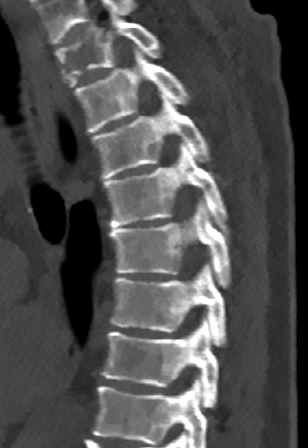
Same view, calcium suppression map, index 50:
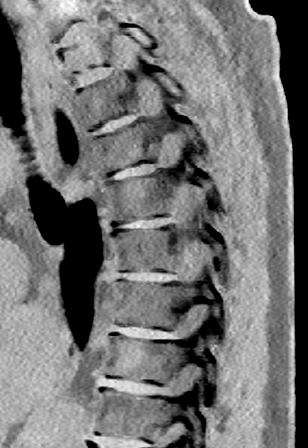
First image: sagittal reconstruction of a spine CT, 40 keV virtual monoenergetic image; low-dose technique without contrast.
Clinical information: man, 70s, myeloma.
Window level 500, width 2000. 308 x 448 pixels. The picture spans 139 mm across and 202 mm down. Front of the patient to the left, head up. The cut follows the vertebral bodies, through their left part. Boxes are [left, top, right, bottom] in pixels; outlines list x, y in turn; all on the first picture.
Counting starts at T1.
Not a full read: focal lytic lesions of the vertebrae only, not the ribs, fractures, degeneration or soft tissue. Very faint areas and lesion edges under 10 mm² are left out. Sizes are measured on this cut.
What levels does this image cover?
The image shows T1 to T10.
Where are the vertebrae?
T1: [37, 0, 135, 42]
T2: [56, 14, 160, 85]
T3: [75, 52, 185, 132]
T4: [93, 97, 209, 176]
T5: [104, 145, 227, 230]
T6: [112, 205, 231, 287]
T7: [110, 265, 224, 345]
T8: [102, 321, 218, 406]
T9: [93, 381, 207, 447]
T10: [86, 436, 187, 447]
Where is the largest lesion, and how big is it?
18 mm osteolytic lesion, at [67, 43, 101, 70].
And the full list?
7 mm osteolytic lesion, at [45, 4, 59, 13].
18 mm osteolytic lesion, at [67, 43, 101, 70].